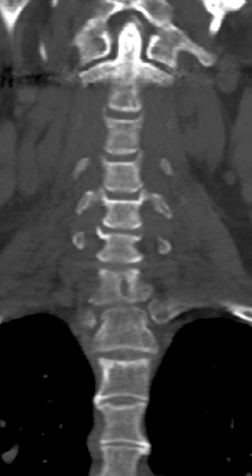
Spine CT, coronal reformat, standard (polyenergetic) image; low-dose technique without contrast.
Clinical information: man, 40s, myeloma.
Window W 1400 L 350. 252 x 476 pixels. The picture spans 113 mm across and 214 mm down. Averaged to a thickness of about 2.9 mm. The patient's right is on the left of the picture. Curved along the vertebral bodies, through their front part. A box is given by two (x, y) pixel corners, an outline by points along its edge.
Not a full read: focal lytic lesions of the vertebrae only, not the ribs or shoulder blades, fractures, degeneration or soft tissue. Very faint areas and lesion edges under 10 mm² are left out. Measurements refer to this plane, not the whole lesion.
The image shows C1 to T4.
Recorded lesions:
- Focal osteolytic lesion, 7 by 3 mm, at (121, 280)-(127, 294).